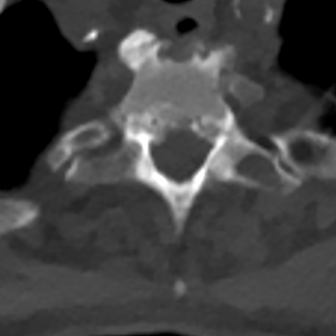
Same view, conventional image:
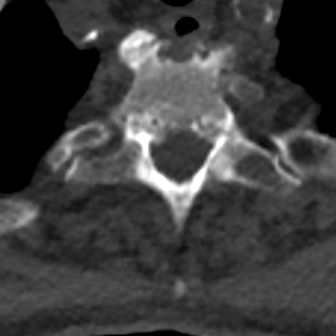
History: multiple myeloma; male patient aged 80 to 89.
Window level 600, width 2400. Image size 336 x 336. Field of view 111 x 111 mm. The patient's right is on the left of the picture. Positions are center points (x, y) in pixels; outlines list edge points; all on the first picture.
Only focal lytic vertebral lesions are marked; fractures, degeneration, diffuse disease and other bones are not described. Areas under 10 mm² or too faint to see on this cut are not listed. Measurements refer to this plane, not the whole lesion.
Top picture: axial CT of the spine, zoomed in, virtual monoenergetic reconstruction at 40 keV; low-dose technique without contrast.
Region: thoracic spine.
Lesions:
No lytic lesion was outlined on this cut.